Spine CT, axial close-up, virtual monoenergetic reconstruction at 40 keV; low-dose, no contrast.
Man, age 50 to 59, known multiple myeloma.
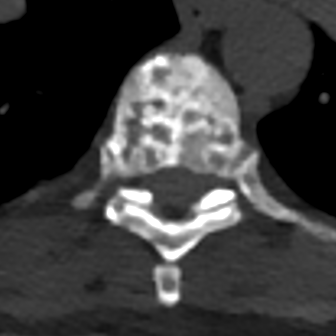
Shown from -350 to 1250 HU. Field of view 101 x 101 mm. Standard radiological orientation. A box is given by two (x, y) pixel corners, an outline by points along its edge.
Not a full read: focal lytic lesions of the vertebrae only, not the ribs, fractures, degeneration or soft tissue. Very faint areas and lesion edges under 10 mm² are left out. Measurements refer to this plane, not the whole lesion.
The slice lies in the thoracic spine.
The vertebra's cross-section is at (107, 56)-(239, 257).
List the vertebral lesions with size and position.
- 18 x 5 mm focal osteolytic lesion, outline (135, 102) (142, 104) (142, 115) (139, 119) (142, 128) (138, 143) (129, 152) (128, 159) (124, 159) (127, 122) (136, 116) (133, 109).
- 6 x 3 mm focal osteolytic lesion, at (146, 148)-(157, 166).
- 7 x 4 mm focal osteolytic lesion, at (153, 125)-(171, 143).
- 4 x 3 mm focal osteolytic lesion, at (219, 131)-(230, 143).